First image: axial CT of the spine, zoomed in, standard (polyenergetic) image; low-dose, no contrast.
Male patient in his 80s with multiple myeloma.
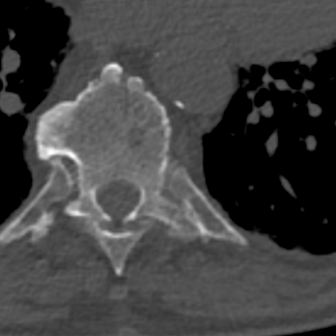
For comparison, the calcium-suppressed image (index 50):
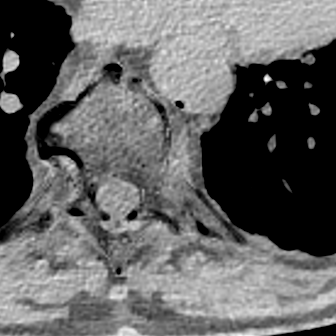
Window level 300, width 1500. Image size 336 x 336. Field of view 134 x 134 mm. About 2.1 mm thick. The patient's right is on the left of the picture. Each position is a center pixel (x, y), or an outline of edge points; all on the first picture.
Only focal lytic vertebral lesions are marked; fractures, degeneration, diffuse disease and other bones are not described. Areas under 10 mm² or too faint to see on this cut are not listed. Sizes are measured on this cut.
The slice lies in the thoracic spine.
The slice cuts parts of T9 and T10.
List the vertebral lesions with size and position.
6 x 5 mm focal lytic lesion, at center (123, 103). 16 x 7 mm focal lytic lesion, outline (151, 118) (157, 119) (158, 124) (148, 127) (141, 143) (132, 148) (127, 140) (130, 129) (144, 127); mean about 60 HU.
Total: two focal lytic lesions. Largest: 16 x 7 mm.